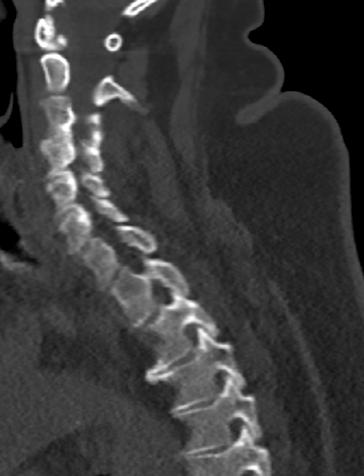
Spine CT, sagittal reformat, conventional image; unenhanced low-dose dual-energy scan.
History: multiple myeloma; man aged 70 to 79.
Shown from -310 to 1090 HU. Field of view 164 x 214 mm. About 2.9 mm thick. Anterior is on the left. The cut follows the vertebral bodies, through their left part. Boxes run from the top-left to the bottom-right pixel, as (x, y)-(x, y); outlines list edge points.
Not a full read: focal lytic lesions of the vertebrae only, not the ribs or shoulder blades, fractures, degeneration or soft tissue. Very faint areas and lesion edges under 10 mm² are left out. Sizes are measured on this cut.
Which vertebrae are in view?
Vertebrae in view: C1 to T5.
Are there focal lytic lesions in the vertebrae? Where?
No lytic lesion was outlined on this cut.